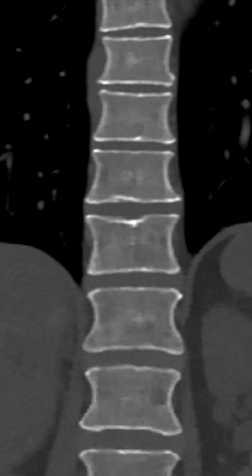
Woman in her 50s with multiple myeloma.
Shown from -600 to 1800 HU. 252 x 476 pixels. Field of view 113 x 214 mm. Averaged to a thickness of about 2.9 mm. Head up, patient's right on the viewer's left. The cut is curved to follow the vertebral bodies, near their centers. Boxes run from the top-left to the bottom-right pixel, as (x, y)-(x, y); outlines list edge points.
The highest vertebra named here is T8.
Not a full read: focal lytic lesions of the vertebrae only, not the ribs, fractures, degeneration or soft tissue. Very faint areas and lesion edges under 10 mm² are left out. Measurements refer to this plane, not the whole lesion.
Coronal reconstruction of a spine CT, monoenergetic 40 keV image; low-dose technique without contrast.
Levels shown: T8 to L3.
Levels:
T8: (100, 0)-(171, 30)
T9: (98, 35)-(175, 84)
T10: (94, 90)-(175, 142)
T11: (85, 150)-(180, 203)
T12: (86, 213)-(179, 274)
L1: (83, 288)-(184, 353)
L2: (81, 365)-(182, 435)
L3: (81, 450)-(179, 475)
Spine lesions on this image:
5 by 4 mm osteolytic lesion, at (100, 171)-(108, 182).
8 by 6 mm osteolytic lesion, at (152, 387)-(164, 404).